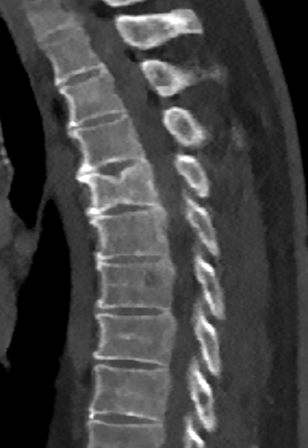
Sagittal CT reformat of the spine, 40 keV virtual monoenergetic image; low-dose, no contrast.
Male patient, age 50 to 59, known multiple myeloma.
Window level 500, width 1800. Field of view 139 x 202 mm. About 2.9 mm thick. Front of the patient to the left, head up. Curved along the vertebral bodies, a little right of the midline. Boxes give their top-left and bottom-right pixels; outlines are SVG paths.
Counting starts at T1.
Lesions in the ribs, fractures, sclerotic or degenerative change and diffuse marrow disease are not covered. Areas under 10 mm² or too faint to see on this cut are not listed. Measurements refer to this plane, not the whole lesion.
Levels shown: T1 to T10.
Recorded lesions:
7 x 3 mm focal lytic lesion, at x1=100 y1=187 x2=114 y2=195. Focal lytic lesion, 6 x 4 mm, at x1=145 y1=272 x2=154 y2=285.
Total: two focal lytic lesions.